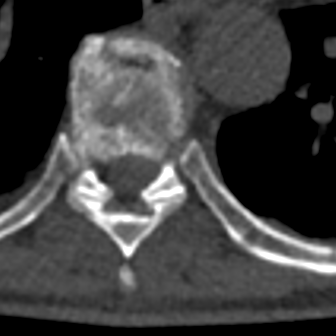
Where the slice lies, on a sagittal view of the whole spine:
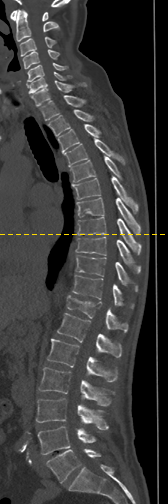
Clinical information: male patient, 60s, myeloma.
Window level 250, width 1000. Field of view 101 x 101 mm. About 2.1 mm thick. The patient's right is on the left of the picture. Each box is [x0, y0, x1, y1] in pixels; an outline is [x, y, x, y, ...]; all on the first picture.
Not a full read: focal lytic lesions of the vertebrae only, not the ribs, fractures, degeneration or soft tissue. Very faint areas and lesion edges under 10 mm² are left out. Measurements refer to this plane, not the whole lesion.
First image: transverse CT image centered on the spine, conventional image; non-contrast, dual-layer spectral CT.
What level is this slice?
The slice cuts parts of T8 and T9.
T8 lies at [69, 38, 179, 255].
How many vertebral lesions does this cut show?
No lytic lesion is recorded on this cut.